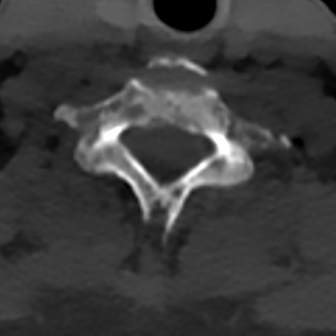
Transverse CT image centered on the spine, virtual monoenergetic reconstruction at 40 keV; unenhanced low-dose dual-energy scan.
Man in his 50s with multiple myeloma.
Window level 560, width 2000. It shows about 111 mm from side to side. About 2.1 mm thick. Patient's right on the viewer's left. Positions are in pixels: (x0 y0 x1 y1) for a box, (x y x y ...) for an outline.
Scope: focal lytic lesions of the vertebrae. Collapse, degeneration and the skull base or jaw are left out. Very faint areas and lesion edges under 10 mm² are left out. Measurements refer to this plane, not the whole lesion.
Cervical spine.
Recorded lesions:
[{"label": "osteolytic lesion", "size": "12 x 8 mm", "location": "outline (94 110 100 110 98 133 95 139 87 144 86 141 96 122 92 120 88 123 81 123 76 116 77 113 90 113)"},
{"label": "osteolytic lesion", "size": "6 x 3 mm", "location": "(127 107 144 117)"}]